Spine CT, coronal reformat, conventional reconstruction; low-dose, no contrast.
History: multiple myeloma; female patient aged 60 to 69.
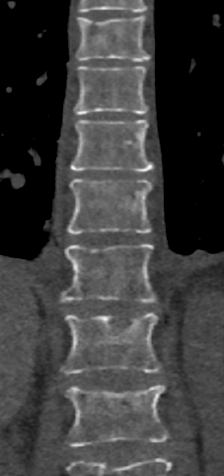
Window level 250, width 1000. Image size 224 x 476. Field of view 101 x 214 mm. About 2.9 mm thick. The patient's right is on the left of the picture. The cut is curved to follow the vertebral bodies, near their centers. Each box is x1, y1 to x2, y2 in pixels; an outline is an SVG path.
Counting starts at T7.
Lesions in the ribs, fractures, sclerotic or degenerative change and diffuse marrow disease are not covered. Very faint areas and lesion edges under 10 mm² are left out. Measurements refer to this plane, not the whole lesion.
Levels shown: T7 to L3.
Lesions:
| Finding | Size | Location |
|---|---|---|
| osteolytic lesion | 5 by 4 mm | x1=88 y1=26 x2=98 y2=35 |
| osteolytic lesion | 6 by 4 mm | x1=126 y1=286 x2=137 y2=297 |
| osteolytic lesion | 5 by 4 mm | x1=132 y1=249 x2=142 y2=257 |
| osteolytic lesion | 10 by 6 mm | x1=82 y1=322 x2=102 y2=335 |
| osteolytic lesion | partly shown | in 2 parts, outline M154 463L163 464V473L157 475H104L112 473L120 474L123 471L132 469L138 473L141 470V467Z and x1=73 y1=465 x2=96 y2=475 |